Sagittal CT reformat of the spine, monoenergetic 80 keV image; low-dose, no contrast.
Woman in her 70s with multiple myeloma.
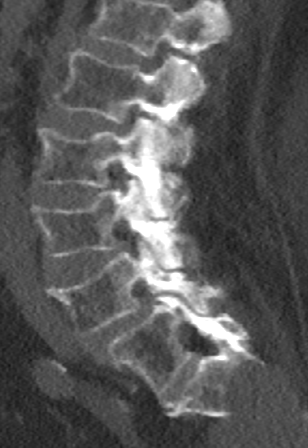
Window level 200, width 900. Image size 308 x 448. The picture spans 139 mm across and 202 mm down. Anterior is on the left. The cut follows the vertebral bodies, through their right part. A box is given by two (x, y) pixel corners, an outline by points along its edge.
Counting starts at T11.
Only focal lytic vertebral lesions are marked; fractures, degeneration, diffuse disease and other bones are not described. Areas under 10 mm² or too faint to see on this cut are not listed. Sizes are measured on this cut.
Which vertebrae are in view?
Levels shown: T11 to L5.
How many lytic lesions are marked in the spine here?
Three osteolytic lesions.
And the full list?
8 by 4 mm osteolytic lesion, at (67, 144)-(85, 153).
9 by 6 mm osteolytic lesion, at (91, 277)-(111, 292).
23 by 11 mm osteolytic lesion, outline (138, 332) (144, 332) (153, 340) (157, 340) (164, 344) (164, 347) (171, 357) (172, 367) (170, 371) (166, 371) (158, 366) (152, 366) (151, 361) (154, 359) (154, 356) (147, 351) (140, 351) (143, 345) (137, 336).